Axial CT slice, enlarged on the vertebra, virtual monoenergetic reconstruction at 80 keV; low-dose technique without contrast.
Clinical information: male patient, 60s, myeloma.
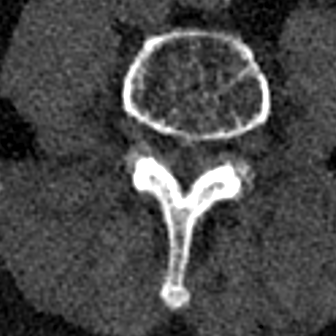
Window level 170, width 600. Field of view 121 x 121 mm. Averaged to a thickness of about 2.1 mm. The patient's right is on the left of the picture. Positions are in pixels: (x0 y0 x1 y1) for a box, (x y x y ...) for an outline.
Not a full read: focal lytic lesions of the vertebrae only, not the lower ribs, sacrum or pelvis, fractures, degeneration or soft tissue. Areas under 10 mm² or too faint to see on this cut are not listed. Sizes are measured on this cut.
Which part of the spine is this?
Lumbar spine.
Vertebra: (123 30 267 308).
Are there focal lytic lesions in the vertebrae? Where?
Lytic lesion, 35 x 25 mm, seen as 3 separate areas, of which the first was measured, outline (180 38 188 42 188 55 183 59 176 53 167 55 167 88 174 97 179 90 188 89 192 82 189 73 196 69 199 88 188 91 183 98 202 107 202 112 195 115 198 132 179 128 181 112 177 108 171 108 166 118 155 118 132 97 134 92 140 96 146 90 143 78 149 73 147 68 152 55 165 44), (217 76 262 128) and (196 38 237 86).